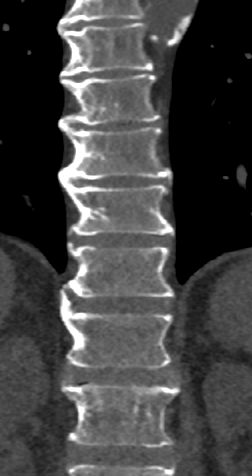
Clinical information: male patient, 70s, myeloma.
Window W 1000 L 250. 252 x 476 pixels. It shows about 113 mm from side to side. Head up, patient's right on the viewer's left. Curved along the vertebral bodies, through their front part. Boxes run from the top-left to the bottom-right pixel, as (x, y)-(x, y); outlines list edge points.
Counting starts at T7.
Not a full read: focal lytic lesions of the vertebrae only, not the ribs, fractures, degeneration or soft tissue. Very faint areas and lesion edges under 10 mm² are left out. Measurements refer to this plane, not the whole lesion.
Coronal reconstruction of a spine CT, conventional image; non-contrast, dual-layer spectral CT.
Levels shown: T7 to L3.
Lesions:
[{"label": "focal osteolytic lesion", "size": "7 by 5 mm", "location": "(114, 37)-(125, 50)"},
{"label": "focal osteolytic lesion", "size": "6 by 4 mm", "location": "(89, 193)-(97, 205)"},
{"label": "focal osteolytic lesion", "size": "5 by 4 mm", "location": "(88, 418)-(97, 426)"}]